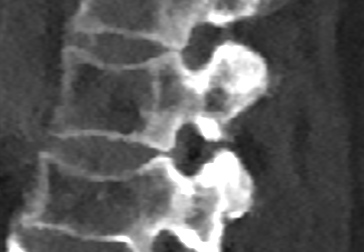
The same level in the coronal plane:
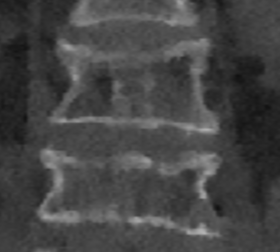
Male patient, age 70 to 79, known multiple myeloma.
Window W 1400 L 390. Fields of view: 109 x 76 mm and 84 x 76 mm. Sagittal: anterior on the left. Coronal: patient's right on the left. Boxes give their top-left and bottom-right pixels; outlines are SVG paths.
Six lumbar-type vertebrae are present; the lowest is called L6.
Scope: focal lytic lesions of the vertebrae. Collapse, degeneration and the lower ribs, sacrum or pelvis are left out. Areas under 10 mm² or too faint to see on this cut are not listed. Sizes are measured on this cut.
Spine CT, one level in sagittal and coronal reformats, 40 keV virtual monoenergetic image; low-dose, no contrast.
Thoracic and lumbar spine.
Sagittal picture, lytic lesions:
- 12 by 8 mm focal osteolytic lesion, outline M79 64H89L103 72L90 83L83 97H77L70 92L72 84L78 78Z.
- 13 by 11 mm focal osteolytic lesion, outline M112 94L122 100L133 101L138 108L141 122L126 135L109 129L107 119L99 116L100 110H109L107 103Z.
- 8 by 5 mm focal osteolytic lesion, outline M110 182H118L128 188L130 198H109L107 189Z.
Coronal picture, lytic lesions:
18 by 11 mm focal osteolytic lesion, outline M100 72L112 78L111 96L108 100V105L112 109L107 111L108 115L81 116L76 113L74 117H67V109L77 106L98 108L104 105L99 93L92 91L93 76Z.
14 by 10 mm focal osteolytic lesion, outline M184 54L192 60L186 72L192 88L176 90L173 88L178 79L152 63H166L172 58L179 59Z.
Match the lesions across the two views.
Sagittal x1=70 y1=64 x2=103 y2=97 matches coronal x1=152 y1=54 x2=192 y2=90; AP 10 mm, transverse 12 mm, craniocaudal 11 mm.